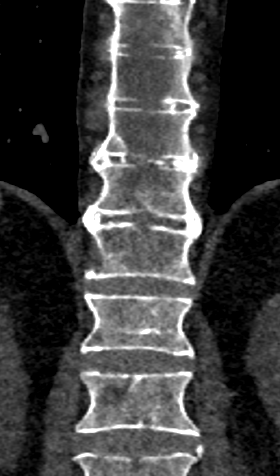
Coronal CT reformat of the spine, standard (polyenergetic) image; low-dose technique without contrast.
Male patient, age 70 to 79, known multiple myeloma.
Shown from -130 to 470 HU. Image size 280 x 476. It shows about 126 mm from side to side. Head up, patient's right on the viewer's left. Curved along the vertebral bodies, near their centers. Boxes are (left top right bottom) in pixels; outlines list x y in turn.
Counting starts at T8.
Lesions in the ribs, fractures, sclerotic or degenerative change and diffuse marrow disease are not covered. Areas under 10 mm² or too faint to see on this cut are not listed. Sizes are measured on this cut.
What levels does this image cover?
Vertebrae in view: T8 to L3.
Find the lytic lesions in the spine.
Lytic lesion, 2.2 x 2.0 cm, outline (128 4 148 5 151 18 164 21 163 24 166 27 161 30 161 40 141 47 132 47 128 43 120 41 123 33 130 30 124 22); attenuation near 60 HU.
Lytic lesion, 0.4 x 0.3 cm, at (180 2 188 8).
Lytic lesion, 2.7 x 2.0 cm, outline (130 56 149 56 171 61 175 72 168 81 168 91 157 99 149 100 122 96 117 64 122 57); attenuation near 40 HU.
Lytic lesion, 2.6 x 1.9 cm, outline (122 112 146 112 150 116 159 117 159 121 163 124 166 120 170 121 170 125 163 128 160 134 166 148 154 153 129 151 121 132 117 129 119 123 117 117); attenuation near 50 HU.
Lytic lesion, 2.5 x 1.2 cm, seen as 2 separate areas, of which the first was measured, (118 165 173 192) and (124 195 133 203); attenuation near 40 HU.
Lytic lesion, 0.9 x 0.4 cm, at (93 253 101 271).
Lytic lesion, 0.9 x 0.5 cm, at (102 229 121 241).
Lytic lesion, 1.4 x 0.9 cm, at (99 385 127 405); attenuation near 40 HU.
Lytic lesion, 0.6 x 0.3 cm, at (126 417 138 423).